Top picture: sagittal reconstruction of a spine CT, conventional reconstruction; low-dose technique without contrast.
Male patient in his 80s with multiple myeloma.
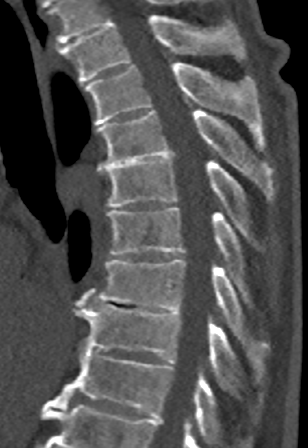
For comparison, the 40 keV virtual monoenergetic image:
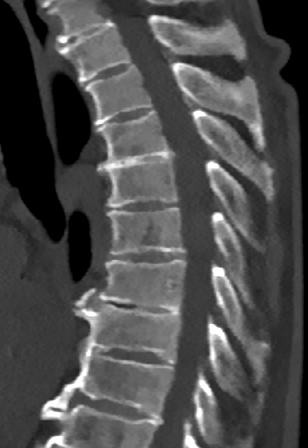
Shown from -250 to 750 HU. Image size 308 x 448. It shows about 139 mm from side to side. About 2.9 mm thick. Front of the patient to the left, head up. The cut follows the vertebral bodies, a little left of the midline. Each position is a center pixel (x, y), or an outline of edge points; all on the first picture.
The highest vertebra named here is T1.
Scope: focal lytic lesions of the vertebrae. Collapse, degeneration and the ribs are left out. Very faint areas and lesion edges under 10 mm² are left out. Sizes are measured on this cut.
Vertebrae in view: T1 to T10.
Findings:
| Label | Size on this cut | Position |
|---|---|---|
| focal lytic lesion | 8 by 5 mm | center (85, 432) |
| focal lytic lesion | partly shown | center (118, 437) |